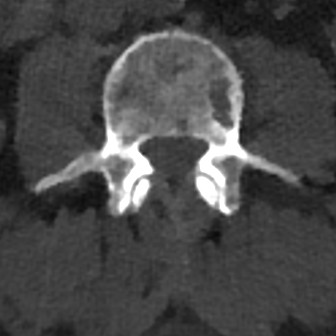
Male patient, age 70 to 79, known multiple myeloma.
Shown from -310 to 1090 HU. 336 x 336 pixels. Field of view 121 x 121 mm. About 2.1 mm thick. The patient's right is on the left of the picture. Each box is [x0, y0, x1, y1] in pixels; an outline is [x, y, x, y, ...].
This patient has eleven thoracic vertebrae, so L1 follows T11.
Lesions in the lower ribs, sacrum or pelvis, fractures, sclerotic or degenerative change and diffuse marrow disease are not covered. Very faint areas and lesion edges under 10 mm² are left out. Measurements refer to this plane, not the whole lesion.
Axial CT of the spine, zoomed in, 40 keV virtual monoenergetic image; low-dose technique without contrast.
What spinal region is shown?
Lumbar spine.
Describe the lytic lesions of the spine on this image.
Focal lytic lesion, 1.8 x 0.8 cm, at [209, 79, 232, 127].